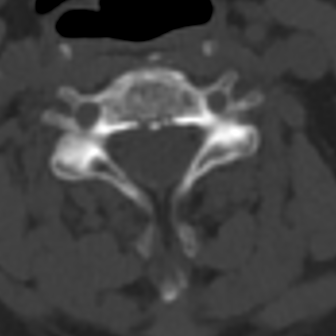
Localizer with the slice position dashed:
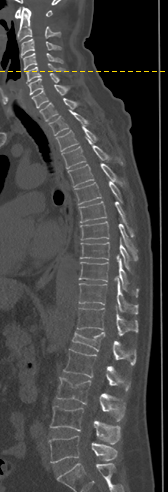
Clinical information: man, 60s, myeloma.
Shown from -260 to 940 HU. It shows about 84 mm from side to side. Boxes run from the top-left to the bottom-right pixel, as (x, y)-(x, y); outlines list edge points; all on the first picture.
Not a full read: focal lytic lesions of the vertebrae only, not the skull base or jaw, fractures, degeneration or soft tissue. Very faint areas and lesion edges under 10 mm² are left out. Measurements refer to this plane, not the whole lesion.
Top picture: transverse CT image centered on the spine, virtual monoenergetic reconstruction at 80 keV; unenhanced low-dose dual-energy scan.
The slice passes through C5.
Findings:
No lytic lesion is recorded on this cut.